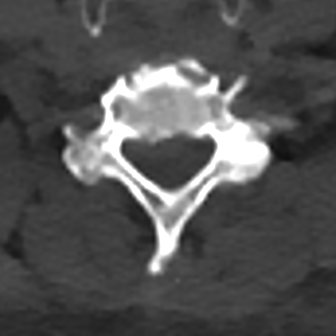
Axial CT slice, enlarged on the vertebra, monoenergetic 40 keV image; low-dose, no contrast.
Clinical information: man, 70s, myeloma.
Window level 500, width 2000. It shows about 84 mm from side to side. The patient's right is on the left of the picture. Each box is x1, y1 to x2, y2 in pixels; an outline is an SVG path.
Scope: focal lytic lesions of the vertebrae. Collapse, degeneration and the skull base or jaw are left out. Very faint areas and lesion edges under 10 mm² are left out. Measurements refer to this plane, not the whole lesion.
Region: cervical spine.
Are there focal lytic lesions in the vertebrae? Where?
No lytic lesion is recorded on this cut.